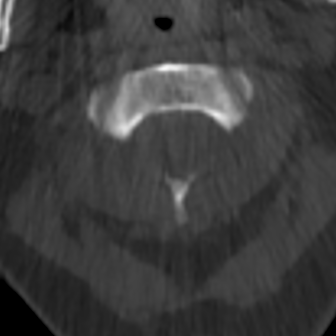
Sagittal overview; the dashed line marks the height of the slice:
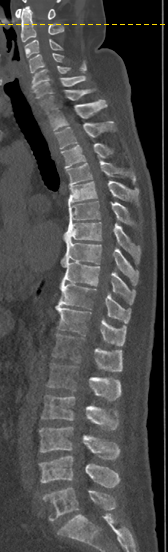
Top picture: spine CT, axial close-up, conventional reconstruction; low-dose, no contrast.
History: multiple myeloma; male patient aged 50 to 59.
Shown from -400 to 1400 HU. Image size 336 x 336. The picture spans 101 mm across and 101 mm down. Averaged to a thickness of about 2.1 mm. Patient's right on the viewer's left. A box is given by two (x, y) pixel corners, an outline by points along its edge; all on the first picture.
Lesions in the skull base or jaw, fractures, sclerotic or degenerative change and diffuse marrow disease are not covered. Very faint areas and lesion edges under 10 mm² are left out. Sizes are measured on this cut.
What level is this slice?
The slice cuts parts of C1 and C2.
C2 lies at (103, 64)-(244, 222).
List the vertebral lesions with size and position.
No lytic lesion is recorded on this cut.